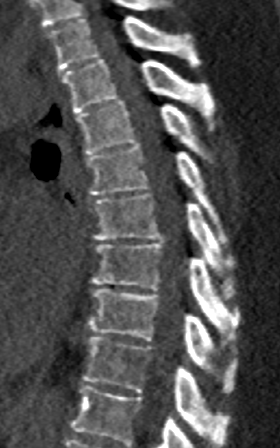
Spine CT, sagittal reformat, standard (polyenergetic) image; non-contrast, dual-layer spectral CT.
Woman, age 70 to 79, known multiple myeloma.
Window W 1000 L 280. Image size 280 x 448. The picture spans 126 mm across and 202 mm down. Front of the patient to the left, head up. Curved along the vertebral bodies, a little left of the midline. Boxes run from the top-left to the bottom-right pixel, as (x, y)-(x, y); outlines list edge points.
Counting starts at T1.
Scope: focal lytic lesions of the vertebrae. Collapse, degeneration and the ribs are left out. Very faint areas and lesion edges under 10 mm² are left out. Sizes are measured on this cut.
Levels shown: T1 to T10.
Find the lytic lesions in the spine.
- Focal osteolytic lesion, 6 mm, at (78, 87)-(87, 98).
- Focal osteolytic lesion, 12 mm, at (110, 253)-(128, 276).
- Focal osteolytic lesion, 6 mm, at (121, 351)-(131, 363).
- Focal osteolytic lesion, 7 mm, at (86, 405)-(96, 418).